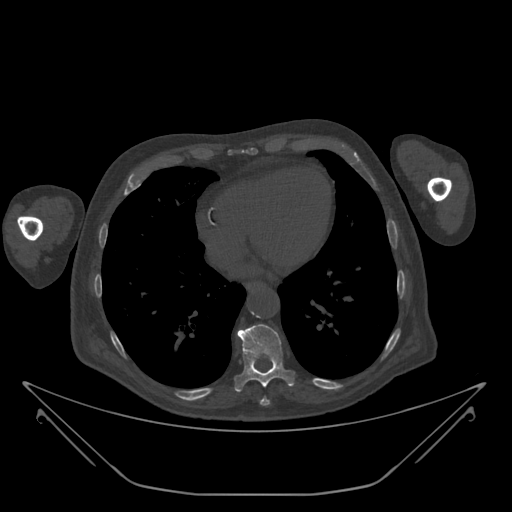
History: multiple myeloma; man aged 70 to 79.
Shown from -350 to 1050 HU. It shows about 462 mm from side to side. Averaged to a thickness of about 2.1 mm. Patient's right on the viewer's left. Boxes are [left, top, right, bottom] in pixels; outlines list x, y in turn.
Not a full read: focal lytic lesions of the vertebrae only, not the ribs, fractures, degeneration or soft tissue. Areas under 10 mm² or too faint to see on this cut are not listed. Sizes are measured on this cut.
Transverse CT image of the body, standard (polyenergetic) image; low-dose technique without contrast.
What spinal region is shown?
Thoracic spine.
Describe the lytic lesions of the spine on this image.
No lytic lesion is recorded on this cut.